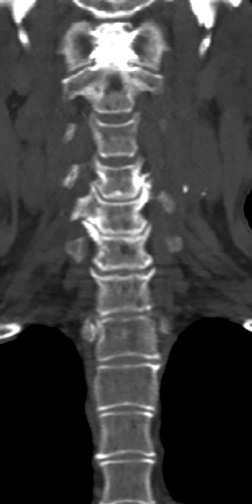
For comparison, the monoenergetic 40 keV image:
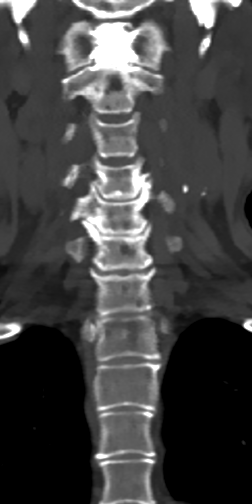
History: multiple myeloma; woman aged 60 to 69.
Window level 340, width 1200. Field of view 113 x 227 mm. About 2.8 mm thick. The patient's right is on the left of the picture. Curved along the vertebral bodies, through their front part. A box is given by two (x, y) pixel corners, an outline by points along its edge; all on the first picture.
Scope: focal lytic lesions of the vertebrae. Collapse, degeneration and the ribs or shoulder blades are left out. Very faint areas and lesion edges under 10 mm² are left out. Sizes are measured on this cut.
First image: spine CT, coronal reformat, standard (polyenergetic) image; unenhanced low-dose dual-energy scan.
The image shows C1 to T4.
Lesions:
10 x 7 mm focal lytic lesion, at (106, 75)-(121, 93).
8 x 4 mm focal lytic lesion, at (120, 244)-(135, 255).
10 x 8 mm focal lytic lesion, at (124, 322)-(142, 343).